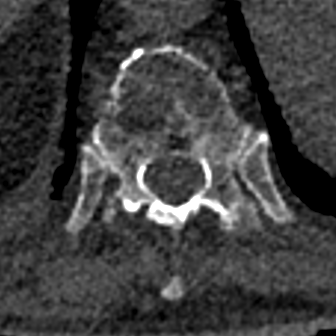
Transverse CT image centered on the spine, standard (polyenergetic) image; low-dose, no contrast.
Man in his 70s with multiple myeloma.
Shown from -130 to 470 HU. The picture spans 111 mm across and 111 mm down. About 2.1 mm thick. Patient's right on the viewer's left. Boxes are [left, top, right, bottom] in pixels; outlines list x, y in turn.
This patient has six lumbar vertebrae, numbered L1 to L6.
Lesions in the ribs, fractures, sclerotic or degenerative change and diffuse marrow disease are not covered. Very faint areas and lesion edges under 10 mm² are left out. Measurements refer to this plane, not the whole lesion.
The slice lies in the thoracic spine.
The slice cuts parts of T10 and T11.
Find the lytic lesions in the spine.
Lytic lesion, 34 x 18 mm, outline [144, 55, 165, 55, 178, 63, 177, 68, 171, 66, 157, 76, 152, 74, 139, 81, 144, 95, 154, 98, 162, 94, 172, 101, 172, 108, 163, 115, 166, 123, 159, 130, 132, 133, 126, 142, 115, 142, 114, 139, 121, 140, 125, 136, 122, 126, 117, 124, 117, 115, 122, 109, 120, 97, 124, 92, 120, 82, 134, 76, 132, 64]. 7 x 5 mm lytic lesion, at [167, 134, 187, 148].
In all, two lytic lesions on this image. The largest measures 34 x 18 mm.